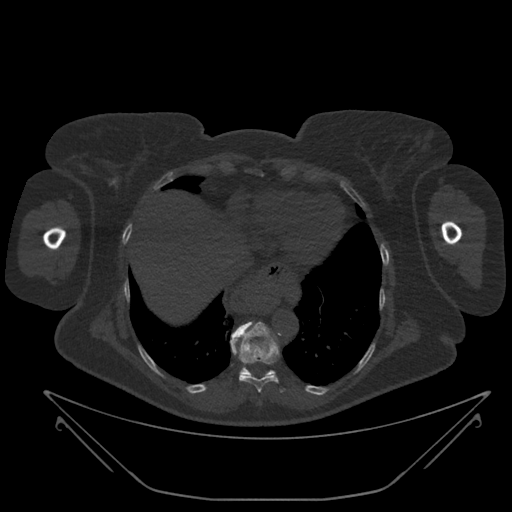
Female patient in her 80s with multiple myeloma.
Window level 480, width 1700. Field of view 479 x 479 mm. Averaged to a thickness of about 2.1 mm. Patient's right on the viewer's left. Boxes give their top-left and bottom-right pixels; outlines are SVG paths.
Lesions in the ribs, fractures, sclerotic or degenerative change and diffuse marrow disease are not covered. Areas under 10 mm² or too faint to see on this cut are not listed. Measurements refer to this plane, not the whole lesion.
Axial CT slice of the trunk, conventional image; low-dose, no contrast.
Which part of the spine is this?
Region: thoracic spine.
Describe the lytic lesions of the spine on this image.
No lytic lesion was outlined on this cut.